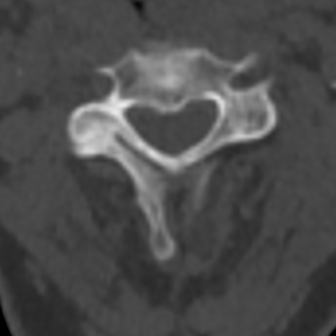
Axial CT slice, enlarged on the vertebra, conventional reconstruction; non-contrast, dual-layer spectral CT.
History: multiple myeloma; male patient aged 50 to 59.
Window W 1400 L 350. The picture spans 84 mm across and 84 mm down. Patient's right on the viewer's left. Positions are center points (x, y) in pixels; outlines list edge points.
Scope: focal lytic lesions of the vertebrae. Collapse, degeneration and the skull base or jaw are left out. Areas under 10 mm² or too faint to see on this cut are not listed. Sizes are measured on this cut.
The slice lies in the cervical spine.
Spine lesions on this image:
No focal lytic lesion is marked on this image.